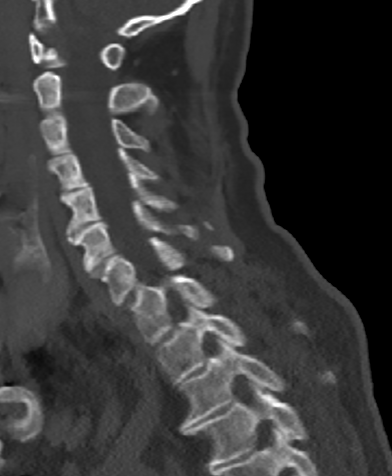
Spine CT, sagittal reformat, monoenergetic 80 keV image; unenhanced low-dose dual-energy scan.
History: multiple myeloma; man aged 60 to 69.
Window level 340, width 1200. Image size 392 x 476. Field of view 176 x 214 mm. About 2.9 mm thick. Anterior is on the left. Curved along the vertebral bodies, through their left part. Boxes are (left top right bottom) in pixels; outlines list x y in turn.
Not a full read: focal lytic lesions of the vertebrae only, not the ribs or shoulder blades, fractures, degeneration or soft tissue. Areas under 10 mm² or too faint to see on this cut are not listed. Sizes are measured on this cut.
Vertebrae in view: C1 to T5.
Levels:
C1: (29 33 124 69); C2: (34 72 156 115); C3: (40 116 148 153); C4: (49 148 158 188); C5: (62 174 176 240); C6: (71 202 210 272); C7: (101 238 232 304); T1: (131 275 215 343); T2: (155 307 304 382); T3: (181 343 334 427); T4: (184 387 306 467); T5: (212 429 318 475)
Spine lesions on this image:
6 x 3 mm osteolytic lesion, at (110 275 118 285). 6 x 4 mm osteolytic lesion, at (144 326 156 336). 4 x 3 mm osteolytic lesion, at (178 363 187 369). 5 x 4 mm osteolytic lesion, at (201 402 211 410). Partly shown osteolytic lesion, at (231 468 245 475). Partly shown osteolytic lesion, at (247 468 263 475).
Total: six osteolytic lesions.